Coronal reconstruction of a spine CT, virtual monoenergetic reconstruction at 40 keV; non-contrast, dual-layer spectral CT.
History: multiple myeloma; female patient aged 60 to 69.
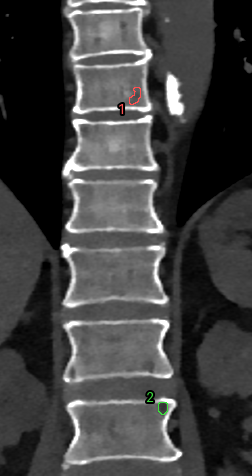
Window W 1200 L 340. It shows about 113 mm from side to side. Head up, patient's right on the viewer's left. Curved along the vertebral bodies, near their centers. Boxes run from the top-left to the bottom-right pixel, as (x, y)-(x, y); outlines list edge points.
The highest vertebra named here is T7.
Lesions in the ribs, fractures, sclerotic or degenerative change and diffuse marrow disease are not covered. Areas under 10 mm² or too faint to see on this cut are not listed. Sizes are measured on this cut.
Levels shown: T7 to L2.
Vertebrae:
T7: (67, 0)-(144, 5)
T8: (67, 8)-(150, 58)
T9: (74, 60)-(151, 112)
T10: (64, 118)-(158, 172)
T11: (65, 180)-(162, 232)
T12: (63, 246)-(168, 306)
L1: (63, 319)-(172, 381)
L2: (65, 399)-(181, 462)
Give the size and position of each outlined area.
1. 0.8 x 0.4 cm focal lytic lesion, at (130, 88)-(139, 103).
2. Focal lytic lesion, 0.5 x 0.3 cm, at (159, 403)-(166, 413).